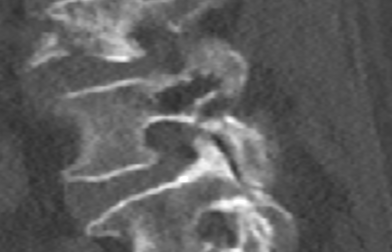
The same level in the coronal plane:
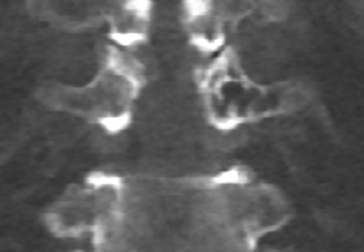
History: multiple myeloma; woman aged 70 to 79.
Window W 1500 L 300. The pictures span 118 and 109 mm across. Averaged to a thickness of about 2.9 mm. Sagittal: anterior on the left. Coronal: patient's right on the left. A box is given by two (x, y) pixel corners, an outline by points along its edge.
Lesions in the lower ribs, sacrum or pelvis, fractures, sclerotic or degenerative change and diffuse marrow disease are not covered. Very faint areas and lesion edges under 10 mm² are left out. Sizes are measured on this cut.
Two enlarged CT reformats of a vertebra, sagittal then coronal, standard (polyenergetic) image; unenhanced low-dose dual-energy scan.
Lumbar spine.
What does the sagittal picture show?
Focal osteolytic lesion, partly shown, at (169, 0)-(193, 17). Focal osteolytic lesion, 1.7 x 0.7 cm, outline (200, 78) (210, 81) (213, 86) (176, 111) (166, 111) (160, 106) (159, 101) (163, 94) (178, 85). Focal osteolytic lesion, 0.9 x 0.4 cm, at (152, 200)-(167, 230).
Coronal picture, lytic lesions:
Partly shown focal osteolytic lesion, at (228, 0)-(240, 10). 1.8 x 0.8 cm focal osteolytic lesion, outline (234, 83) (239, 84) (245, 92) (254, 93) (262, 98) (272, 92) (276, 96) (276, 101) (262, 110) (257, 109) (255, 99) (251, 99) (246, 106) (231, 101) (225, 107) (218, 108) (217, 105) (224, 100) (225, 88). 0.8 x 0.5 cm focal osteolytic lesion, at (264, 199)-(279, 224).
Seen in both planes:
The lesion at (159, 78)-(213, 111) (sagittal) is the one at (217, 83)-(276, 110) (coronal): 16 mm front to back, 18 mm side to side, 10 mm tall.
Sagittal (152, 200)-(167, 230) matches coronal (264, 199)-(279, 224); AP 5 mm, transverse 5 mm, craniocaudal 9 mm.